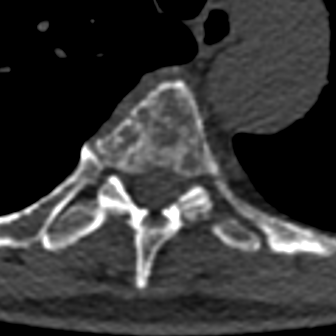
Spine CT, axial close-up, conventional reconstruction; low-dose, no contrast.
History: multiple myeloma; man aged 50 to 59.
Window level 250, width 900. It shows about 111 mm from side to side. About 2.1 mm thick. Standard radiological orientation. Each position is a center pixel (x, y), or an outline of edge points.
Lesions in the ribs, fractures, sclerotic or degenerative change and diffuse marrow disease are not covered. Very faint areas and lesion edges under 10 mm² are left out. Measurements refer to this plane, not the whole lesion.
Region: thoracic spine.
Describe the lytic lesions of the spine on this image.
20 x 12 mm lytic lesion, seen as 3 separate areas, of which the first was measured, center (171, 118), outline (124, 128) (130, 129) (138, 135) (138, 138) (129, 144) (120, 153) (120, 158) (114, 162) (112, 160) (114, 149) (122, 140) (120, 132) and center (143, 117). Lytic lesion, 6 x 5 mm, at center (189, 162).
In all, two lytic lesions on this image. Largest: 20 x 12 mm.